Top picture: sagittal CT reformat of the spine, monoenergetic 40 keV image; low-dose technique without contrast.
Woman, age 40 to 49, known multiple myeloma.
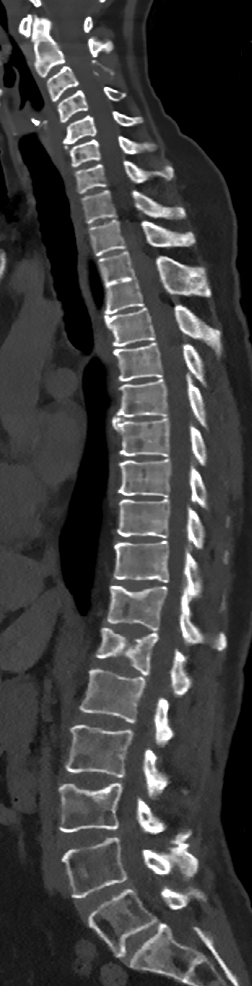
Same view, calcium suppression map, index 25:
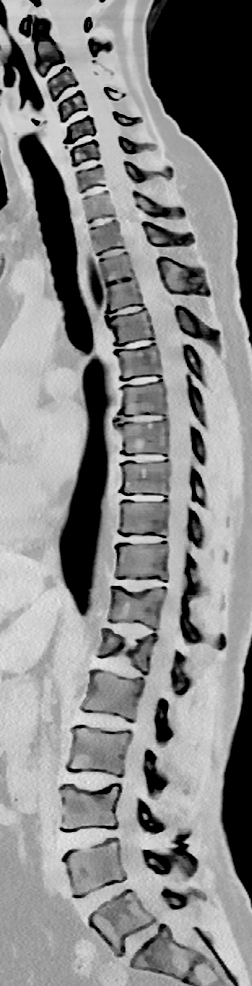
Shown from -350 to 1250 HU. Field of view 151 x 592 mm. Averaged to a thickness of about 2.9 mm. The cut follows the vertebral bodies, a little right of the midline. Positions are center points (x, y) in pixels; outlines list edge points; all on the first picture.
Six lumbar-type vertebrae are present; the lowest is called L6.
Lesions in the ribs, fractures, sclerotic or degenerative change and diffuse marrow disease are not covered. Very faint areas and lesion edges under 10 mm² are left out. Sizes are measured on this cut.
The image shows C1 to L6.
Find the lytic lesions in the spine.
Focal osteolytic lesion, 7 x 4 mm, at center (41, 47).
Focal osteolytic lesion, 6 x 4 mm, at center (132, 408).
Focal osteolytic lesion, 7 x 5 mm, at center (138, 444).
Focal osteolytic lesion, 5 x 2 mm, at center (161, 440).
Focal osteolytic lesion, 9 x 5 mm, at center (125, 609).
Focal osteolytic lesion, 8 x 4 mm, at center (107, 816).
Focal osteolytic lesion, 5 x 3 mm, at center (72, 865).
Focal osteolytic lesion, 18 x 7 mm, at center (105, 929).
Focal osteolytic lesion, 15 x 6 mm, at center (133, 905).